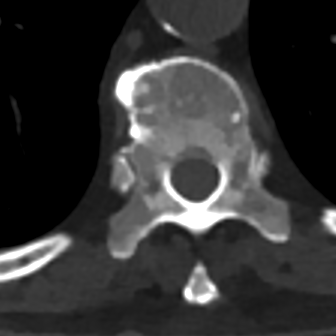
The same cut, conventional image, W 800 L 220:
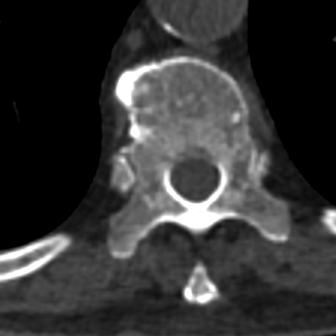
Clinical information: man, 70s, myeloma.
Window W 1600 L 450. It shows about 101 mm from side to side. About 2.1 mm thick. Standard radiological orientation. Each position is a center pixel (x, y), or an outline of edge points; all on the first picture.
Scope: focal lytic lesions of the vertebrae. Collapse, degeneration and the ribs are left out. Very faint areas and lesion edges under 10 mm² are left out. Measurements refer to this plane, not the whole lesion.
Top picture: spine CT, axial close-up, 40 keV virtual monoenergetic image; low-dose technique without contrast.
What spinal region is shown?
Thoracic spine.
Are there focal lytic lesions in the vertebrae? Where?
No lytic lesion was outlined on this cut.